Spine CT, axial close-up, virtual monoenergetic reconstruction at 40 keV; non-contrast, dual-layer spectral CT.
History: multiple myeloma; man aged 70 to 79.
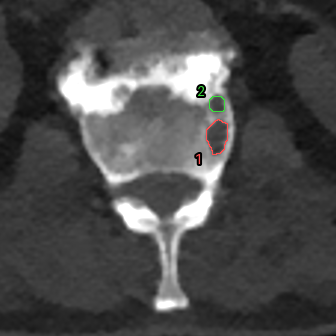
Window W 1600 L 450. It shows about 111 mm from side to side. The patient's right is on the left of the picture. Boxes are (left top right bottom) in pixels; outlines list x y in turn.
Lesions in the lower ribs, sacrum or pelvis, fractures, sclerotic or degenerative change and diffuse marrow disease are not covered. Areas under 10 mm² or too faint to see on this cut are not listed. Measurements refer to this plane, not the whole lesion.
The slice lies in the lumbar spine.
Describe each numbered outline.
1. Lytic lesion, 11 by 6 mm, outline (218 120 226 124 226 139 223 148 213 153 207 139 207 130).
2. Lytic lesion, 5 by 4 mm, at (210 97 223 110).